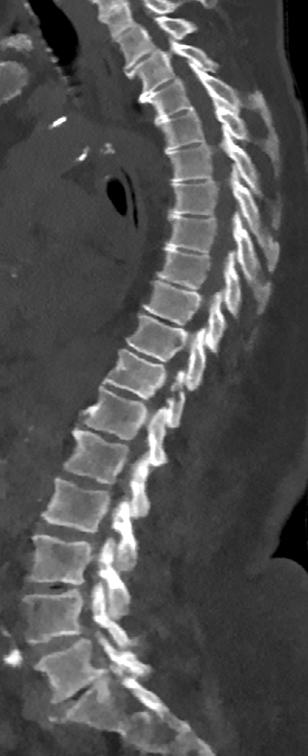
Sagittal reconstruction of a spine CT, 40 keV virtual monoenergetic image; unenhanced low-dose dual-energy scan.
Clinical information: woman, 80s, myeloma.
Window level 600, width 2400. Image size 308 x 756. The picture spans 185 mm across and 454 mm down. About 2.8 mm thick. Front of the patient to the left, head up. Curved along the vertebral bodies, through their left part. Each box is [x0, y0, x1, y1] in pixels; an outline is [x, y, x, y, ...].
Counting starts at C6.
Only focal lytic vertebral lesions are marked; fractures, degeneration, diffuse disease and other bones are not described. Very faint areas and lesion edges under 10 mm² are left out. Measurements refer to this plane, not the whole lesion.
The image shows C6 to L5.
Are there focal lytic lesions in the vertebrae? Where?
[{"label": "osteolytic lesion", "size": "11 x 6 mm", "location": "[170, 386, 186, 400]"},
{"label": "osteolytic lesion", "size": "5 x 3 mm", "location": "[33, 603, 38, 610]"}]